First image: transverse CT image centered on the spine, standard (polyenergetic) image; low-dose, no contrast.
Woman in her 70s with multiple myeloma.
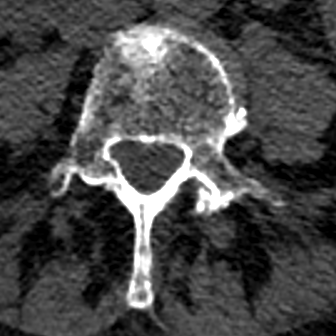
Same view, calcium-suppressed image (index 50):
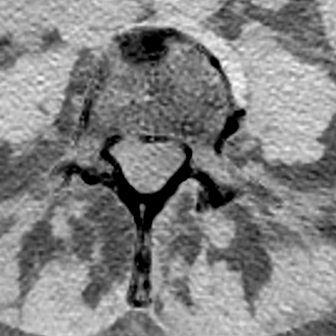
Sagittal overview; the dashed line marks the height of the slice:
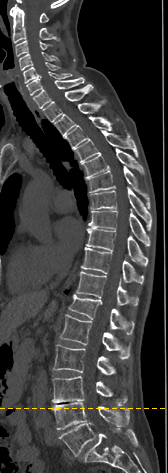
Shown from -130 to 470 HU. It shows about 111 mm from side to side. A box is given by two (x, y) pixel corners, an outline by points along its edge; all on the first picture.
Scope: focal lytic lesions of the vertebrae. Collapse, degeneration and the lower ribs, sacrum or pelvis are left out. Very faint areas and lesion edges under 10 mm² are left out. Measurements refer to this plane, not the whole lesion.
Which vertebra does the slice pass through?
Levels in the slice: L3 and L4.
The vertebra's cross-section is at (49, 28)-(280, 307).
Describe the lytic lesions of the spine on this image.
- 7 x 4 mm focal osteolytic lesion, at (112, 91)-(131, 105).